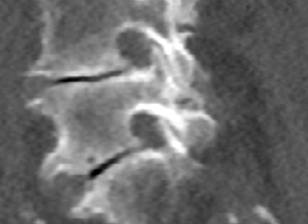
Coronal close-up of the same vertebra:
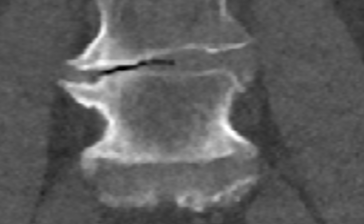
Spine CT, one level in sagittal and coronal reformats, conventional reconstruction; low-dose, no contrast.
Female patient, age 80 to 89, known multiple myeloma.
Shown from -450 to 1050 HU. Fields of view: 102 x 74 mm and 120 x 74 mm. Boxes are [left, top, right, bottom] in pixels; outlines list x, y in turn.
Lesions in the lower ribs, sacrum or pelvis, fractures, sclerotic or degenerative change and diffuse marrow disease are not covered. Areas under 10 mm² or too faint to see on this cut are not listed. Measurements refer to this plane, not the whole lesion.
Lumbar spine.
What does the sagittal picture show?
No lytic lesion is recorded on this cut.
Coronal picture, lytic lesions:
No lytic lesion is recorded on this cut.